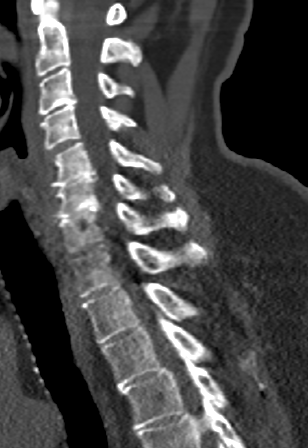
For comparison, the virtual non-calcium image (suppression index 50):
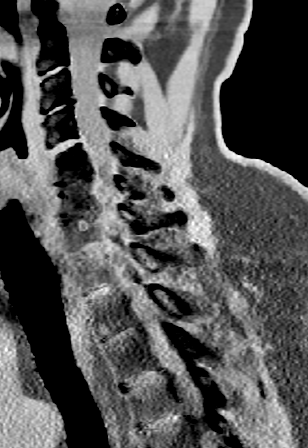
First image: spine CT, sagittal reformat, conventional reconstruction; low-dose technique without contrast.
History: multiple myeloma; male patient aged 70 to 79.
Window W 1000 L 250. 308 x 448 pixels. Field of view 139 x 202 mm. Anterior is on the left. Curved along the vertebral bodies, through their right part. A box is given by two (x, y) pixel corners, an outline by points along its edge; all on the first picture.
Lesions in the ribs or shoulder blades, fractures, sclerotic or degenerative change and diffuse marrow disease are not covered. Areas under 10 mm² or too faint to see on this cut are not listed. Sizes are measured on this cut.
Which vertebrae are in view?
Vertebrae in view: C1 to T5.
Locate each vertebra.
C1: (31, 0)-(126, 25); C2: (36, 0)-(141, 75); C3: (40, 67)-(132, 115); C4: (40, 104)-(134, 148); C5: (53, 141)-(161, 186); C6: (56, 174)-(175, 218); C7: (60, 203)-(187, 252); T1: (73, 242)-(206, 296); T2: (83, 283)-(195, 342); T3: (103, 319)-(206, 387); T4: (122, 360)-(226, 428); T5: (137, 399)-(243, 447)
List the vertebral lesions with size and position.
- 0.4 x 0.3 cm lytic lesion, at (98, 323)-(107, 329).